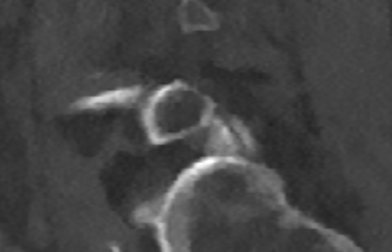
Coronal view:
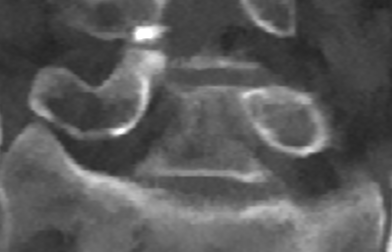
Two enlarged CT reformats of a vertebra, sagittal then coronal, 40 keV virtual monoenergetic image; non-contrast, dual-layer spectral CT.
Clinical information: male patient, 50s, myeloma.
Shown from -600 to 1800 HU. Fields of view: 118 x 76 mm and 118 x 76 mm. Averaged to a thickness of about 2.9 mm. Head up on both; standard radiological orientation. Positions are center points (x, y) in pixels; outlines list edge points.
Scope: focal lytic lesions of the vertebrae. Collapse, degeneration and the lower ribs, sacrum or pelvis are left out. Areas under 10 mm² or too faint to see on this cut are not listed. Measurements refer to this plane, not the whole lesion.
Lumbar spine.
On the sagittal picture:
Focal lytic lesion, 14 x 8 mm, outline (185, 97) (199, 100) (199, 117) (190, 125) (171, 132) (160, 123) (165, 113) (175, 103) (182, 102).
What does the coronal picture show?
Focal lytic lesion, 16 x 10 mm, outline (64, 97) (72, 97) (78, 114) (86, 109) (87, 100) (92, 99) (96, 106) (95, 126) (81, 129) (75, 123) (65, 121) (53, 112) (48, 106) (48, 99). 12 x 8 mm focal lytic lesion, outline (198, 136) (203, 148) (201, 156) (185, 160) (182, 167) (169, 163) (165, 148) (177, 149) (186, 137) (195, 142).
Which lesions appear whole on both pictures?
The lesion at center (179, 114) (sagittal) is the one at center (72, 113) (coronal): 12 mm front to back, 14 mm side to side, 11 mm tall.